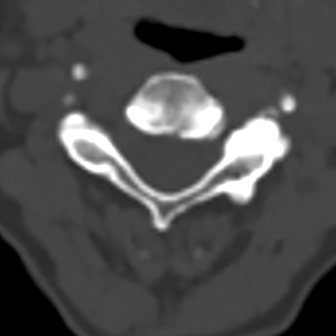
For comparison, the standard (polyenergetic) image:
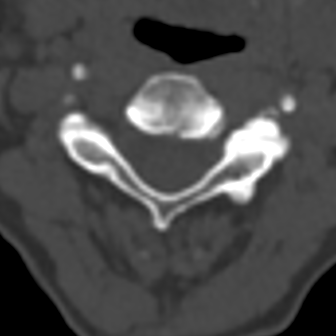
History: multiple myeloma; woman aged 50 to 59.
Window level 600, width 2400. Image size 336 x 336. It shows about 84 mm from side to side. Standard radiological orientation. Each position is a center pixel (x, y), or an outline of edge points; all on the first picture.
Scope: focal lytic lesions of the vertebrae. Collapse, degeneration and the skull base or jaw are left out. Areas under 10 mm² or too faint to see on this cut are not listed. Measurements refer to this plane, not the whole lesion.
Top picture: transverse CT image centered on the spine, 40 keV virtual monoenergetic image; low-dose, no contrast.
Region: cervical spine.
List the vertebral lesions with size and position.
No lytic lesion is recorded on this cut.